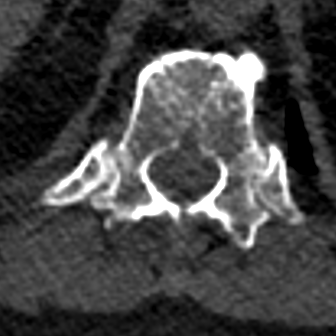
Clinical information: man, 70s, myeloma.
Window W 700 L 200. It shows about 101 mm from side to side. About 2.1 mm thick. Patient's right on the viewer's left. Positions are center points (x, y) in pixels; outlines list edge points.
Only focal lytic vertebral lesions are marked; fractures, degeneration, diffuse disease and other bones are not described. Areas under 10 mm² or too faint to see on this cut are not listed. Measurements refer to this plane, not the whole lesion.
Axial CT of the spine, zoomed in, conventional reconstruction; unenhanced low-dose dual-energy scan.
Thoracic spine.
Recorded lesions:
No focal lytic lesion is marked on this image.